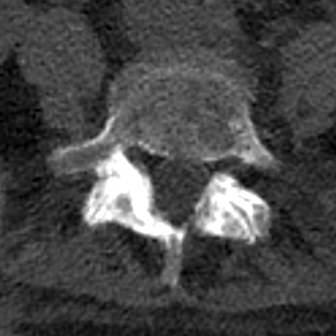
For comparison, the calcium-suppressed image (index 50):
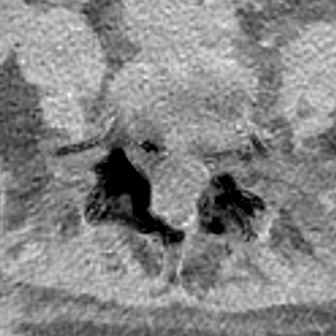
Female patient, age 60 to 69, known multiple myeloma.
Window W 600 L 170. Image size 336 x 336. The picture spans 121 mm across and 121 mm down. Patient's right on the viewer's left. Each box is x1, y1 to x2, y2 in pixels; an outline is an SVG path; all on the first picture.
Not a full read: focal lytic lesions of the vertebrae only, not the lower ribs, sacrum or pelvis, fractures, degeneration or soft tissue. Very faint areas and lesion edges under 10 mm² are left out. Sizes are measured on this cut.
Top picture: axial CT slice, enlarged on the vertebra, monoenergetic 120 keV image; unenhanced low-dose dual-energy scan.
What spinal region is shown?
Region: lumbar spine.
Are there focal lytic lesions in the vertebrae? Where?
0.6 x 0.5 cm focal lytic lesion, at x1=182 y1=107 x2=195 y2=122.